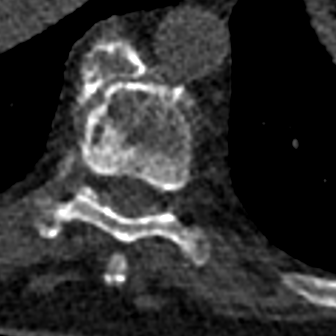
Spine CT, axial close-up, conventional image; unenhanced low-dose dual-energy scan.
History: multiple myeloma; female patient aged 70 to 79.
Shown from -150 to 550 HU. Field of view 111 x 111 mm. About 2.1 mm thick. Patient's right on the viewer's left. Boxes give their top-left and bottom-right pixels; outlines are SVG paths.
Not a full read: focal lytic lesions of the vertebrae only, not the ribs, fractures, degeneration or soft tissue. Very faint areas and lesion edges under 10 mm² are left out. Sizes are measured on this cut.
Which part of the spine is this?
Region: thoracic spine.
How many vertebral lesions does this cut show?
One lytic lesion.
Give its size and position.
Lytic lesion, 7 x 4 mm, at x1=91 y1=125 x2=104 y2=144.